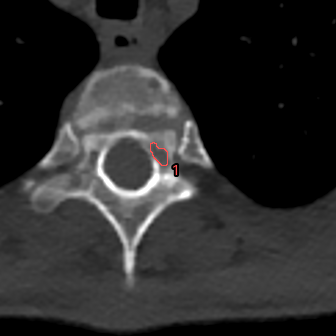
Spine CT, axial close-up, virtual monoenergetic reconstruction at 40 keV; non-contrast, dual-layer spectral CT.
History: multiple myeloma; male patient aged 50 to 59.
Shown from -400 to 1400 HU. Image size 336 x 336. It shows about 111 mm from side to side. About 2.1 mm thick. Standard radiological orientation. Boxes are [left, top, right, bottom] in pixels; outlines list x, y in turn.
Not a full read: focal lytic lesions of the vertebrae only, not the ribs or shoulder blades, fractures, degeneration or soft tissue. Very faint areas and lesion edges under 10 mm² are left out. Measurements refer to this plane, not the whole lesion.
Region: thoracic spine.
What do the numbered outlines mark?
1. Focal osteolytic lesion, 8 x 4 mm, at [151, 143, 166, 164].